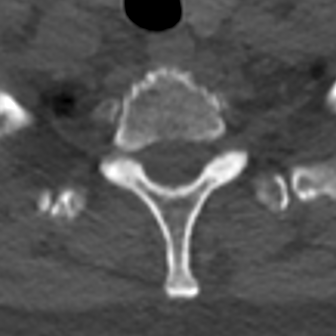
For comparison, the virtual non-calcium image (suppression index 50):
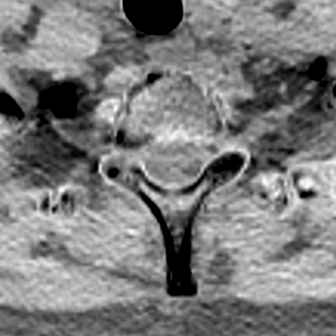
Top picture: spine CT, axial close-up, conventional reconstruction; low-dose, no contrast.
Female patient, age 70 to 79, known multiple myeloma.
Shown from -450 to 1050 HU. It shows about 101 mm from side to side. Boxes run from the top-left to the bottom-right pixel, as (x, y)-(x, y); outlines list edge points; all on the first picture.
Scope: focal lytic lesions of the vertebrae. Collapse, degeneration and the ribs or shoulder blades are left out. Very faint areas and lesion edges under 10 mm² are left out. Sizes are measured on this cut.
The slice lies in the thoracic spine.
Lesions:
| Finding | Size | Location |
|---|---|---|
| lytic lesion | 8 by 3 mm | (136, 90)-(158, 107) |